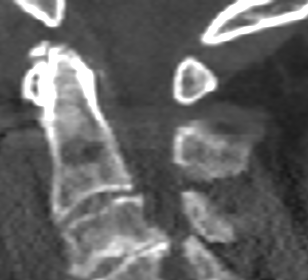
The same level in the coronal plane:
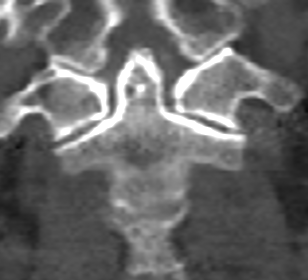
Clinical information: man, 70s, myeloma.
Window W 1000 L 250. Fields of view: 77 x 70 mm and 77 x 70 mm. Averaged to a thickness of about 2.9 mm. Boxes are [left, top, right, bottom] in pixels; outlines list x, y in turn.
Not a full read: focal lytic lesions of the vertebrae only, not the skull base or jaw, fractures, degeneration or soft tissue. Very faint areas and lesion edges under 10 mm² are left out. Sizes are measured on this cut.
Two enlarged CT reformats of a vertebra, sagittal then coronal, standard (polyenergetic) image; low-dose technique without contrast.
Region: cervical spine.
Centered on C2. Neighbors in view: C1, C3 and C4.
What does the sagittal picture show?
Focal lytic lesion, 10 x 6 mm, at [61, 142, 101, 165].
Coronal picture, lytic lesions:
Focal lytic lesion, 8 x 5 mm, at [123, 142, 151, 165].
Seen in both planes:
The lesion at [61, 142, 101, 165] (sagittal) is the one at [123, 142, 151, 165] (coronal): 10 mm front to back, 7 mm side to side, 6 mm tall.